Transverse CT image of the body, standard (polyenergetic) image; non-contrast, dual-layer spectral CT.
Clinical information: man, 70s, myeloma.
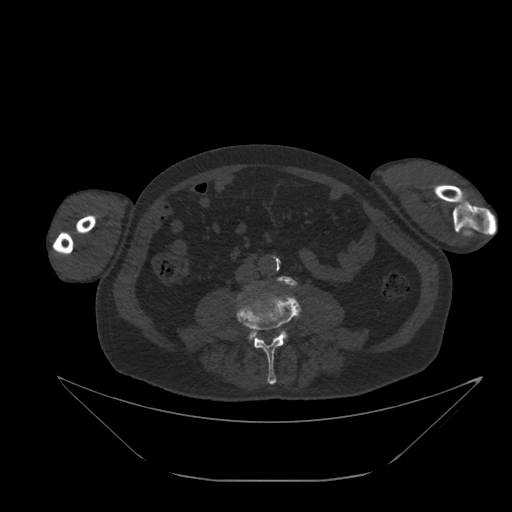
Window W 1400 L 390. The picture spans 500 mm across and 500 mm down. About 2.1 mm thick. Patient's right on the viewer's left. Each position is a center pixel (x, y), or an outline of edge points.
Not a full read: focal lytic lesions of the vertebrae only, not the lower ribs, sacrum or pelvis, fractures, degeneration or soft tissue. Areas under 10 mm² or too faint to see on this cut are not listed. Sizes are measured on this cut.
Region: lumbar spine.
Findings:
No lytic lesion is recorded on this cut.